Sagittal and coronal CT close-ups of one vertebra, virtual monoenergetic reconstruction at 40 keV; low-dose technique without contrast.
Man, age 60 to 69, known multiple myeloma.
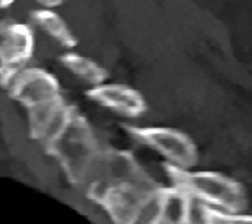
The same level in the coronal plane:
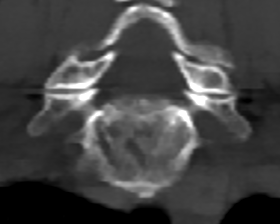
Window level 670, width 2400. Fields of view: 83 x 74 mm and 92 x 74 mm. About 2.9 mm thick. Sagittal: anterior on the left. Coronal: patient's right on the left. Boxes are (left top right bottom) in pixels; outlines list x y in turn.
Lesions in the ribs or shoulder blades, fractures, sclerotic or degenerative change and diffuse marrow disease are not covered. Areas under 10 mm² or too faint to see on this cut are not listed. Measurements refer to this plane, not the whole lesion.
Region: cervical and thoracic spine.
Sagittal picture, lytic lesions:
- Focal osteolytic lesion, 12 by 8 mm, outline (69 128 75 129 67 138 69 142 81 145 86 150 77 163 71 163 61 149 62 139).
- Focal osteolytic lesion, 7 by 5 mm, at (112 157 126 176).
- Focal osteolytic lesion, 6 by 4 mm, at (168 199 179 218).
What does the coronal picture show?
Focal osteolytic lesion, 14 by 4 mm, seen as 3 separate areas, of which the first was measured, outline (99 130 106 135 106 141 115 159 121 165 120 167 115 167 107 161 107 157 97 142), (125 138 147 169) and (106 125 120 136).